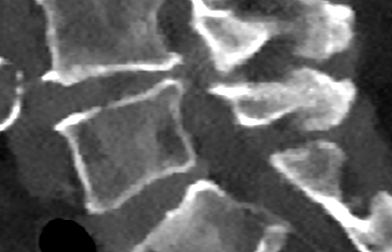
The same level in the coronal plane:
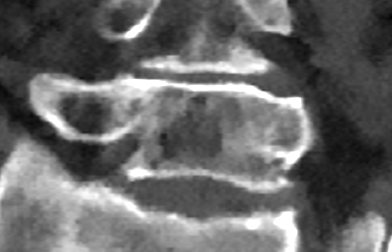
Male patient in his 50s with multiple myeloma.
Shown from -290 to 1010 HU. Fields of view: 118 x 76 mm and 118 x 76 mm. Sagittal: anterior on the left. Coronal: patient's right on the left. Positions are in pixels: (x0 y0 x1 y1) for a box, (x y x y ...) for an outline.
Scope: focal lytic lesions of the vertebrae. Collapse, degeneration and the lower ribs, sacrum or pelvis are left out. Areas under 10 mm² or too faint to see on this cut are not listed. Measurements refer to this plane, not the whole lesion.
Sagittal and coronal CT close-ups of one vertebra, monoenergetic 40 keV image; non-contrast, dual-layer spectral CT.
The pictures show the lumbar spine.
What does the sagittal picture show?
- Focal lytic lesion, 8 x 7 mm, at (80 139 106 161).
- Focal lytic lesion, 12 x 7 mm, outline (167 125 173 126 172 131 184 145 188 154 185 161 179 162 171 154 160 150 156 136).
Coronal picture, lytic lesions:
Focal lytic lesion, 13 x 8 mm, at (63 98 97 132).
Focal lytic lesion, 22 x 14 mm, at (158 113 221 162).
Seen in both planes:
The lesion at (156 125 188 162) (sagittal) is the one at (158 113 221 162) (coronal): 10 mm front to back, 19 mm side to side, 15 mm tall.